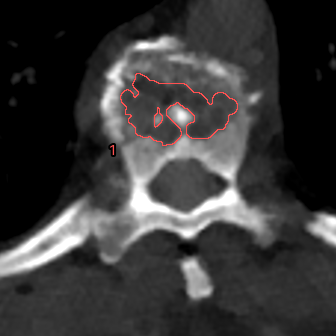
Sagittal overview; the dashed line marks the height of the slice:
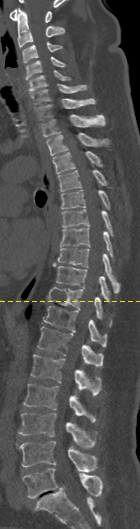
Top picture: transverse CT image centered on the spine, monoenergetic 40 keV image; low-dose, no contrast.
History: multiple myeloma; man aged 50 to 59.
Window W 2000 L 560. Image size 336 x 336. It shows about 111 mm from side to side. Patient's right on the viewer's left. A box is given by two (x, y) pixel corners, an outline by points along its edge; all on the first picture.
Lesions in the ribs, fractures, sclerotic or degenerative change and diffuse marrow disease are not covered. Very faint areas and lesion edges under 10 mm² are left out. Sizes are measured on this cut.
The slice cuts parts of T9 and T10.
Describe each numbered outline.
1. 3.8 x 2.1 cm focal osteolytic lesion, outline (137, 74) (158, 84) (183, 84) (209, 105) (216, 94) (222, 93) (235, 102) (236, 108) (227, 115) (222, 128) (207, 137) (192, 137) (187, 126) (195, 121) (195, 115) (176, 101) (165, 109) (165, 115) (180, 134) (173, 142) (163, 144) (150, 135) (138, 134) (129, 121) (132, 115) (126, 113) (127, 106) (121, 96) (127, 90) (134, 98) (139, 94) (133, 84).